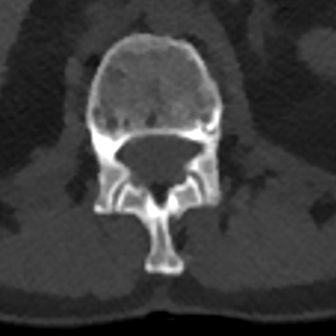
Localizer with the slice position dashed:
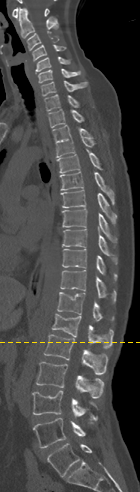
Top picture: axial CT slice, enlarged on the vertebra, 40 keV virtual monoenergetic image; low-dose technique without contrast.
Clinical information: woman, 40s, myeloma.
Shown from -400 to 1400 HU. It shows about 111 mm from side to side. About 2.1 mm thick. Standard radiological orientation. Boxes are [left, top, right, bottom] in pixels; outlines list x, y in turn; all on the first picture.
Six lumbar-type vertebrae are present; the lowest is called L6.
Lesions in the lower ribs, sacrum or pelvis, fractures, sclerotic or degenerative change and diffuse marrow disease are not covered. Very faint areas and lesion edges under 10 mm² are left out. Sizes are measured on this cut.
Levels in the slice: L1 and L2.
Vertebra: [86, 34, 221, 213].
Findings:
Lytic lesion, 7 mm, at [107, 66, 125, 83]. 5 mm lytic lesion, at [145, 112, 156, 127].
Total: two lytic lesions. Largest: 7 mm.